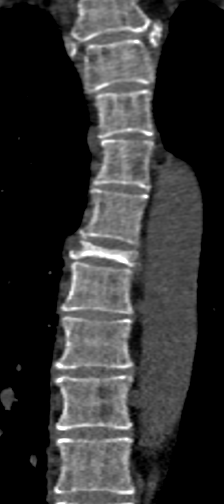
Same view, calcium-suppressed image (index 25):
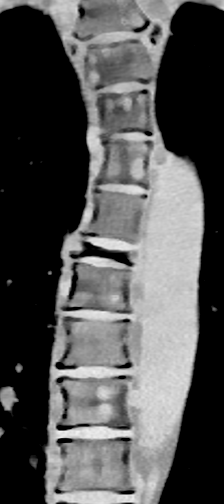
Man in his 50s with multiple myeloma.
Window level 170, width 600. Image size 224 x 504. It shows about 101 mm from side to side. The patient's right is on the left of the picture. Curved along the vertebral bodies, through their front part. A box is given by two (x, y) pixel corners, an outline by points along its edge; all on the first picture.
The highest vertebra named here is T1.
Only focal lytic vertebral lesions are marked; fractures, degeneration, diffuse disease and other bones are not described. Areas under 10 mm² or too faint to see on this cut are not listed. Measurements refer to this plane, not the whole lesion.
First image: coronal CT reformat of the spine, conventional reconstruction; non-contrast, dual-layer spectral CT.
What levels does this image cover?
The image shows T1 to T10.
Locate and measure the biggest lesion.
Focal osteolytic lesion, 10 mm, at (130, 157)-(144, 179).
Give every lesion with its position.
- Focal osteolytic lesion, 4 mm, at (89, 55)-(96, 63).
- Focal osteolytic lesion, 6 mm, at (89, 71)-(98, 81).
- Focal osteolytic lesion, 6 mm, at (120, 97)-(131, 109).
- Focal osteolytic lesion, 10 mm, at (130, 157)-(144, 179).
- Focal osteolytic lesion, 7 mm, at (97, 386)-(109, 399).
- Focal osteolytic lesion, 8 mm, at (98, 404)-(112, 419).